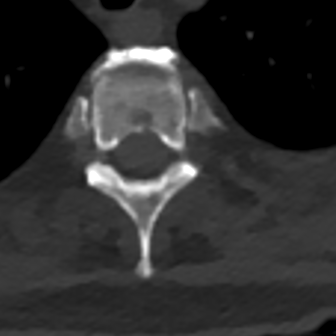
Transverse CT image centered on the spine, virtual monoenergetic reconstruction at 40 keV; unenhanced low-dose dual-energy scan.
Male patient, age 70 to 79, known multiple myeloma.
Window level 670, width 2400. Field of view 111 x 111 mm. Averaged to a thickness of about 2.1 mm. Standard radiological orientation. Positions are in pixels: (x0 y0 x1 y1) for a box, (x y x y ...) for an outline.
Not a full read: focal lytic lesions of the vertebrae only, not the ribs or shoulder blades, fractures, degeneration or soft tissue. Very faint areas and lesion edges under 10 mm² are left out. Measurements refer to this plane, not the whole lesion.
Thoracic spine.
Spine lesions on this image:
Lytic lesion, 9 by 6 mm, outline (133 109 145 109 151 112 152 123 148 131 144 130 142 123 132 121).
In all, one lytic lesion on this image.